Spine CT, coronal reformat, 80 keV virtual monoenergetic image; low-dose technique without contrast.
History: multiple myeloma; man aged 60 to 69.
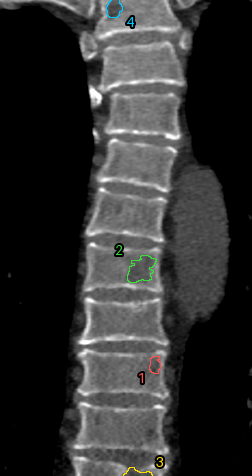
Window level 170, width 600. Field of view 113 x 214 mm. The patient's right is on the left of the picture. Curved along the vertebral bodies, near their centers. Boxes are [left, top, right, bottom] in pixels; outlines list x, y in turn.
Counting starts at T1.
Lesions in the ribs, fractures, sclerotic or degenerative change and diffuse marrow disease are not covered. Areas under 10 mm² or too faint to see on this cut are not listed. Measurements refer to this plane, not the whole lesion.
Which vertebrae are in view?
Vertebrae in view: T1 to T10.
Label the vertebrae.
T1: [95, 0, 181, 38]
T2: [99, 42, 183, 90]
T3: [105, 93, 181, 138]
T4: [97, 139, 176, 191]
T5: [86, 188, 166, 241]
T6: [84, 243, 161, 291]
T7: [80, 298, 168, 344]
T8: [78, 349, 168, 398]
T9: [71, 402, 168, 454]
T10: [73, 457, 168, 475]
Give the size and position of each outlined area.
1. 7 x 4 mm osteolytic lesion, at [150, 357, 159, 372].
2. 15 x 10 mm osteolytic lesion, outline [142, 256, 147, 256, 155, 260, 153, 264, 148, 267, 148, 269, 152, 271, 149, 273, 150, 278, 141, 278, 130, 281, 128, 279, 130, 267, 135, 265, 132, 261, 139, 261, 142, 259].
3. Partly shown osteolytic lesion, at [124, 468, 151, 475].
4. Partly shown osteolytic lesion, at [107, 0, 121, 16].